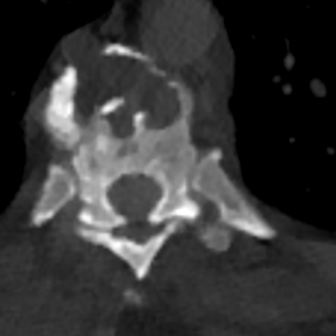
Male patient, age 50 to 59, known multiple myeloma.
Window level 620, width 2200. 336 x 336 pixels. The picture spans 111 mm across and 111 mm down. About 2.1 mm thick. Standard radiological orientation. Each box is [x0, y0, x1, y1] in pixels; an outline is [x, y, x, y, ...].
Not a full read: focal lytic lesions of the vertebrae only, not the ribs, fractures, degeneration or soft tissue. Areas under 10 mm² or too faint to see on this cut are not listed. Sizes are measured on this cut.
Transverse CT image centered on the spine, virtual monoenergetic reconstruction at 40 keV; unenhanced low-dose dual-energy scan.
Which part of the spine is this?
Region: thoracic spine.
Vertebra: [44, 44, 229, 250].
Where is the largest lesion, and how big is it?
Focal osteolytic lesion, 36 x 26 mm, outline [101, 56, 137, 59, 169, 88, 176, 89, 179, 112, 173, 121, 157, 129, 148, 125, 147, 112, 136, 109, 131, 134, 119, 137, 107, 116, 127, 103, 124, 96, 113, 96, 96, 105, 85, 121, 74, 101, 79, 71].